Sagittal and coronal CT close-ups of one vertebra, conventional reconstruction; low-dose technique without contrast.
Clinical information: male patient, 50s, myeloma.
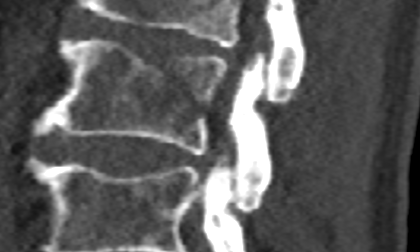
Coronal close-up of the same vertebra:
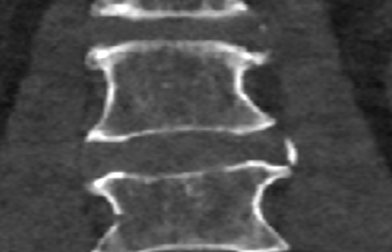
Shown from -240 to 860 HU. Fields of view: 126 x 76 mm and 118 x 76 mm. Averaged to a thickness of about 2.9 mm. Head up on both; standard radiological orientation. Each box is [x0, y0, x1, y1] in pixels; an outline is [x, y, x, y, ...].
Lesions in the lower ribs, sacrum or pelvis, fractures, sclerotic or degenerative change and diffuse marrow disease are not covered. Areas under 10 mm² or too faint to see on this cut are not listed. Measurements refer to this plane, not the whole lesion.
Lumbar spine.
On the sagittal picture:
Partly visible focal osteolytic lesion, at [107, 0, 167, 20]. 23 x 18 mm focal osteolytic lesion, seen as 2 separate areas, of which the first was measured, outline [167, 69, 173, 70, 187, 83, 195, 100, 203, 106, 180, 132, 173, 129, 171, 113, 148, 124, 139, 122, 141, 108, 130, 88, 136, 77, 145, 75, 146, 81, 153, 88, 160, 88, 163, 85, 163, 73] and outline [113, 51, 123, 53, 130, 60, 129, 68, 115, 78, 116, 86, 109, 97, 108, 105, 101, 106, 98, 110, 108, 116, 101, 123, 115, 127, 83, 130, 76, 123, 71, 109, 77, 101, 86, 100, 84, 94, 89, 89, 88, 73]. Focal osteolytic lesion, 29 x 18 mm, seen as 2 separate areas, of which the first was measured, outline [74, 178, 81, 179, 83, 185, 97, 188, 104, 183, 126, 187, 134, 198, 154, 207, 157, 226, 143, 233, 137, 242, 131, 236, 136, 233, 132, 224, 106, 224, 106, 235, 97, 240, 93, 239, 92, 230, 62, 227, 76, 207, 67, 193] and outline [174, 173, 183, 173, 188, 181, 178, 203, 173, 208, 168, 208, 162, 205, 161, 200, 154, 199, 142, 182, 163, 185].
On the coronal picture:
Partly visible focal osteolytic lesion, at [164, 0, 201, 9]. 39 x 24 mm focal osteolytic lesion, outline [159, 50, 177, 50, 203, 61, 220, 59, 233, 78, 230, 90, 236, 120, 199, 123, 192, 116, 190, 123, 181, 123, 177, 117, 168, 117, 163, 101, 151, 95, 143, 99, 146, 86, 131, 77, 123, 85, 131, 95, 133, 118, 158, 126, 118, 129, 113, 112, 120, 87, 117, 65, 135, 54]. Focal osteolytic lesion, 37 x 15 mm, outline [122, 182, 130, 193, 132, 185, 161, 182, 166, 193, 173, 191, 171, 187, 181, 185, 192, 198, 192, 206, 204, 211, 212, 207, 209, 192, 228, 192, 237, 205, 230, 209, 227, 221, 210, 229, 166, 221, 151, 223, 140, 233, 119, 233, 126, 212, 117, 198, 117, 185].